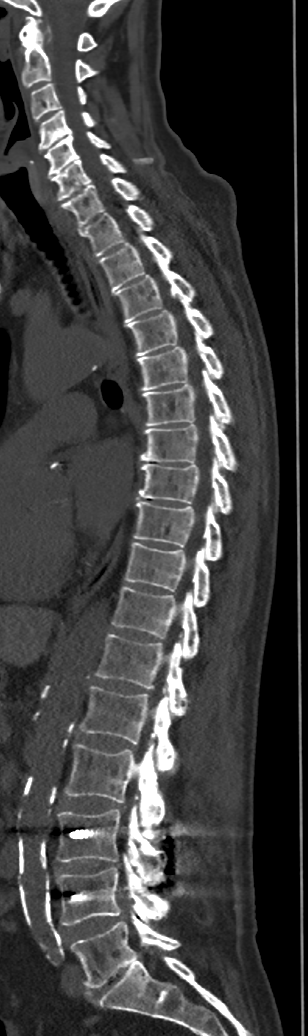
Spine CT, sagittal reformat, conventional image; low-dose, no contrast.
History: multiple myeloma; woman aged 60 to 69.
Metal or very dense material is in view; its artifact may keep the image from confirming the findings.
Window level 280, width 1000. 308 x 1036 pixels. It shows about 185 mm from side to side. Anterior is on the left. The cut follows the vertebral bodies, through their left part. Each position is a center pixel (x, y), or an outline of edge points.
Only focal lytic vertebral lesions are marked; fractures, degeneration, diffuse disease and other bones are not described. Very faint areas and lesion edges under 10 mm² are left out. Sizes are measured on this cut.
Levels shown: C1 to L5.
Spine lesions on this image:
0.5 x 0.4 cm focal lytic lesion, at center (33, 61). 0.6 x 0.3 cm focal lytic lesion, at center (43, 103). Focal lytic lesion, 0.6 x 0.4 cm, at center (86, 202). 0.5 x 0.4 cm focal lytic lesion, at center (163, 374). Focal lytic lesion, 0.9 x 0.4 cm, at center (171, 404). 1.3 x 0.5 cm focal lytic lesion, at center (161, 447). 0.6 x 0.4 cm focal lytic lesion, at center (167, 529). 0.7 x 0.4 cm focal lytic lesion, at center (88, 762). Focal lytic lesion, 1.5 x 0.6 cm, at center (97, 958). Focal lytic lesion, 0.5 x 0.3 cm, at center (95, 973). 0.6 x 0.4 cm focal lytic lesion, at center (116, 953).
In all, eleven focal lytic lesions on this image. Largest: 1.5 x 0.6 cm.